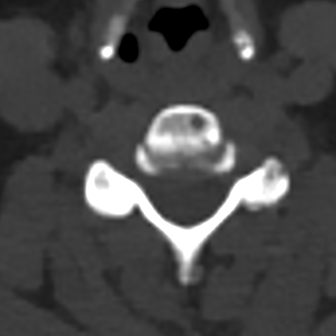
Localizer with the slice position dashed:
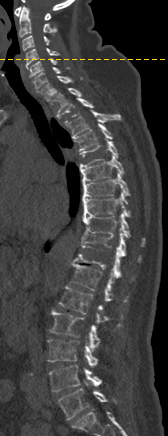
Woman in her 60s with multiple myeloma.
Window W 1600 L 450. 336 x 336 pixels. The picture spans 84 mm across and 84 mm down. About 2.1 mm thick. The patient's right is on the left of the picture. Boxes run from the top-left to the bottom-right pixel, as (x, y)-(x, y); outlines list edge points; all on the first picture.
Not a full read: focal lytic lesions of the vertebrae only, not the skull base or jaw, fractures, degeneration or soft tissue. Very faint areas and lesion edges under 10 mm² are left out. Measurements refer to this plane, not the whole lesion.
Top picture: axial CT of the spine, zoomed in, monoenergetic 40 keV image; low-dose, no contrast.
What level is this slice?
The slice cuts parts of C4 and C5.
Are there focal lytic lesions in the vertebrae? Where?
No lytic lesion was outlined on this cut.